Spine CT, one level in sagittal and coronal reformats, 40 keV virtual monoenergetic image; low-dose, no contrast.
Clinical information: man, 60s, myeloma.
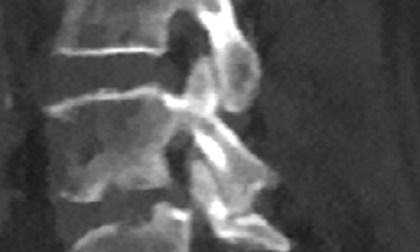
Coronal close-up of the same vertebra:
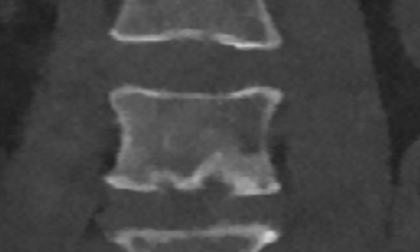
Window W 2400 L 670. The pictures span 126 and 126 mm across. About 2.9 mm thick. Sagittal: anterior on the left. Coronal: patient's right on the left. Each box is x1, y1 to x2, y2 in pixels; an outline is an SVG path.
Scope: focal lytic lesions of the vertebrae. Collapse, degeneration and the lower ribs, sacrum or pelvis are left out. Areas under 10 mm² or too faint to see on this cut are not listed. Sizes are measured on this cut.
The pictures show the lumbar spine.
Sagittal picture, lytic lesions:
Focal lytic lesion, 26 x 15 mm, outline M101 100H138L139 109L137 114L126 119L123 127H101L97 131L101 149L89 161L79 164L78 151L81 147L79 140L71 136L69 126L77 114L72 109Z.
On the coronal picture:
- Focal lytic lesion, 6 x 3 mm, at x1=157 y1=101 x2=174 y2=112.
- Focal lytic lesion, 21 x 17 mm, outline M255 93L265 96L267 104L261 109L263 113L260 117V133L257 136V152L247 154L242 151V143L233 128L215 125L207 119L227 115L218 108L224 105L212 102L211 99L235 101Z.
- Focal lytic lesion, partly visible, at x1=204 y1=237 x2=247 y2=251.
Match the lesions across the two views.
The lesion at x1=69 y1=100 x2=139 y2=164 (sagittal) is the one at x1=207 y1=93 x2=267 y2=154 (coronal): 21 mm front to back, 18 mm side to side, 19 mm tall.